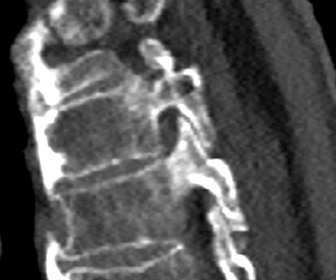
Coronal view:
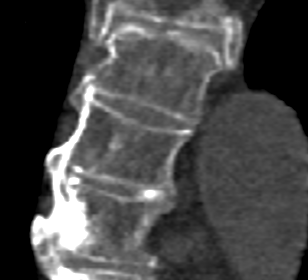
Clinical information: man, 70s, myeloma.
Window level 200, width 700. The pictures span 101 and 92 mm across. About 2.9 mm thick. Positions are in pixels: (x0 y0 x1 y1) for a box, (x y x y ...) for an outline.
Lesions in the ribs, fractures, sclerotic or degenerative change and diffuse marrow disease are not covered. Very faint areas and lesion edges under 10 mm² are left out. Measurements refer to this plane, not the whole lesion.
Two enlarged CT reformats of a vertebra, sagittal then coronal, conventional reconstruction; low-dose, no contrast.
Thoracic spine.
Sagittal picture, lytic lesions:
- Lytic lesion, 14 by 10 mm, at (52 107 88 152); attenuation near 30 HU.
- Lytic lesion, 13 by 6 mm, outline (84 193 88 194 95 207 95 218 101 222 99 232 90 231 89 222 76 209 76 198); attenuation near 30 HU.
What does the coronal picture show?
- Lytic lesion, 14 by 9 mm, at (79 108 111 151); attenuation near 50 HU.
- Lytic lesion, 8 by 6 mm, at (112 212 133 233).
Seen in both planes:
Sagittal (52 107 88 152) matches coronal (79 108 111 151).
The lesion at (75 193 101 232) (sagittal) is the one at (112 212 133 233) (coronal).